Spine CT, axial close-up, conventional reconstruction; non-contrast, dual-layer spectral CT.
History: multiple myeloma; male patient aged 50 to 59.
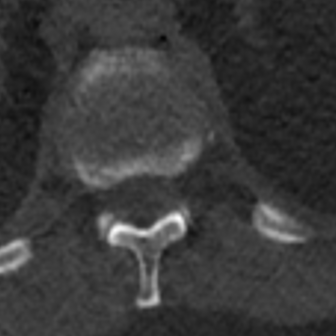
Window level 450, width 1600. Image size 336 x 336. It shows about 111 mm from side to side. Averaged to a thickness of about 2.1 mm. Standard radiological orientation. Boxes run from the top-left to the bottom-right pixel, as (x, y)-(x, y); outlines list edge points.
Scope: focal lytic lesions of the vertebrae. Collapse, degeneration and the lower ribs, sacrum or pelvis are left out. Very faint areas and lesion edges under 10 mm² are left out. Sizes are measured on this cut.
The slice lies in the thoracic and lumbar spine.
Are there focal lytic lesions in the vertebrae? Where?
No lytic lesion is recorded on this cut.